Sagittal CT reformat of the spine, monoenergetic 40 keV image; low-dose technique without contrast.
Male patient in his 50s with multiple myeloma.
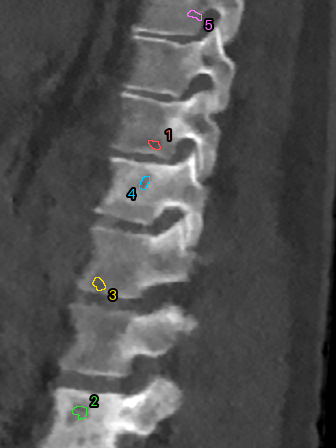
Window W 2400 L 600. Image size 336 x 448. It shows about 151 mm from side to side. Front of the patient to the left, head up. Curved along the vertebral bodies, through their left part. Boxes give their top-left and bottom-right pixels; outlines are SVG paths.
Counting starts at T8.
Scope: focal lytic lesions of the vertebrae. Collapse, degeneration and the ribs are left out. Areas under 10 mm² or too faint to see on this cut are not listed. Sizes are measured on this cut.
Vertebrae in view: T8 to L2.
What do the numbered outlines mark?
1. Focal lytic lesion, 6 x 3 mm, at x1=149 y1=141 x2=159 y2=148.
2. Focal lytic lesion, 6 x 5 mm, at x1=73 y1=407 x2=85 y2=418.
3. Focal lytic lesion, 6 x 4 mm, at x1=93 y1=278 x2=104 y2=289.
4. Focal lytic lesion, 6 x 3 mm, at x1=140 y1=177 x2=148 y2=188.
5. Focal lytic lesion, 6 x 3 mm, at x1=188 y1=11 x2=200 y2=19.